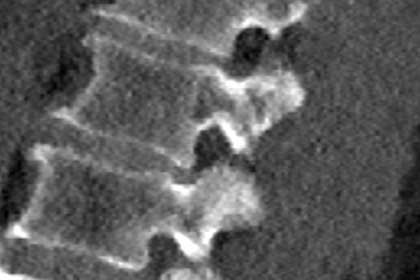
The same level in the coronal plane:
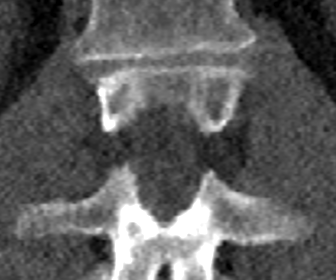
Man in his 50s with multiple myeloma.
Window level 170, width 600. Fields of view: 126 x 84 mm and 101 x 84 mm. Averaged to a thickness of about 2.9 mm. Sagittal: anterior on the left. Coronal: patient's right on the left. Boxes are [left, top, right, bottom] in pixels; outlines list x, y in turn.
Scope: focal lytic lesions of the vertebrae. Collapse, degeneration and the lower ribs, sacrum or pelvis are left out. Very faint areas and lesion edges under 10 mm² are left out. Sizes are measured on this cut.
Sagittal and coronal CT close-ups of one vertebra, monoenergetic 80 keV image; non-contrast, dual-layer spectral CT.
The pictures show the lumbar spine.
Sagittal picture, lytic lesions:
Osteolytic lesion, 12 by 6 mm, at [192, 86, 215, 123].
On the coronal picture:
11 by 5 mm osteolytic lesion, at [206, 88, 226, 122].
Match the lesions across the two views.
The lesion at [192, 86, 215, 123] (sagittal) is the one at [206, 88, 226, 122] (coronal): 7 mm front to back, 6 mm side to side, 11 mm tall.